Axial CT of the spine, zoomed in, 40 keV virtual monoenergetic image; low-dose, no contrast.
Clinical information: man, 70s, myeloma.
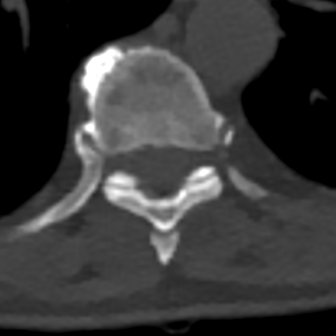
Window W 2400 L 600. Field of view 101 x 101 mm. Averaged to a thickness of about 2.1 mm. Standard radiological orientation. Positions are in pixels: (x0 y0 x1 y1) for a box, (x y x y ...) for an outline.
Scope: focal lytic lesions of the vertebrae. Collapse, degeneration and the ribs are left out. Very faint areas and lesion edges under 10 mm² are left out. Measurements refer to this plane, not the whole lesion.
Region: thoracic spine.
Findings:
No lytic lesion is recorded on this cut.